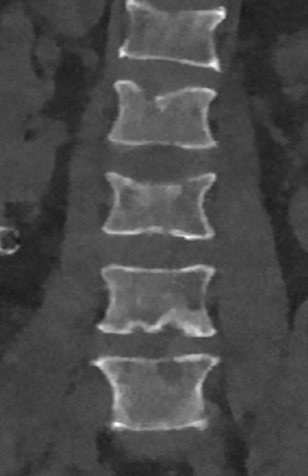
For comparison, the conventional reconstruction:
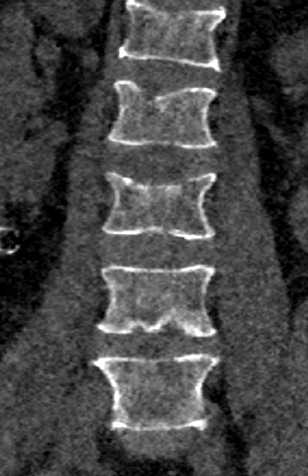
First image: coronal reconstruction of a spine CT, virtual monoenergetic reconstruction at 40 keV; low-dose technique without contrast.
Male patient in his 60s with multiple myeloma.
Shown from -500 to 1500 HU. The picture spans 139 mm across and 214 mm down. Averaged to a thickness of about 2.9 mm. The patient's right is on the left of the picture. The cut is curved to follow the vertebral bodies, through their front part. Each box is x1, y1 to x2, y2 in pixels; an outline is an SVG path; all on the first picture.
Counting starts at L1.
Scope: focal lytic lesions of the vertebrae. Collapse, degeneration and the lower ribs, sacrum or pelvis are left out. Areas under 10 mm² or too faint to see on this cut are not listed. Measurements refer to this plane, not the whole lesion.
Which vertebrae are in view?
Vertebrae in view: L1 to L5.
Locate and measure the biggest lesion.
Focal osteolytic lesion, 19 x 17 mm, outline M198 270L203 271L205 276L200 279L202 282L199 288L201 292L199 297V308L192 309L187 305L189 301L183 292L171 290L166 286L178 284L179 275Z.
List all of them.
Focal osteolytic lesion, 12 x 7 mm, at x1=129 y1=24 x2=148 y2=46.
Focal osteolytic lesion, 8 x 7 mm, seen as 2 separate areas, of which the first was measured, x1=182 y1=186 x2=199 y2=200 and x1=174 y1=200 x2=192 y2=209.
Focal osteolytic lesion, 19 x 17 mm, outline M198 270L203 271L205 276L200 279L202 282L199 288L201 292L199 297V308L192 309L187 305L189 301L183 292L171 290L166 286L178 284L179 275Z.
Focal osteolytic lesion, 12 x 9 mm, at x1=158 y1=359 x2=181 y2=380.